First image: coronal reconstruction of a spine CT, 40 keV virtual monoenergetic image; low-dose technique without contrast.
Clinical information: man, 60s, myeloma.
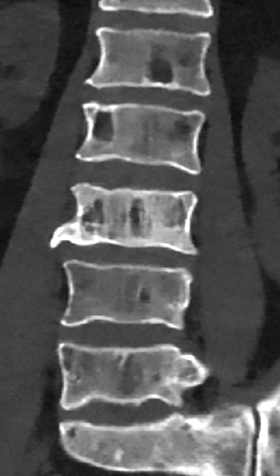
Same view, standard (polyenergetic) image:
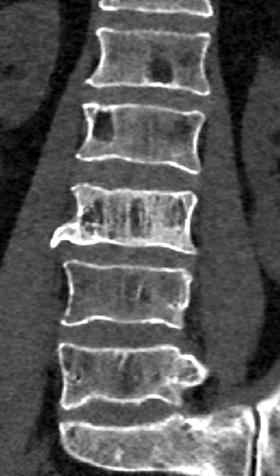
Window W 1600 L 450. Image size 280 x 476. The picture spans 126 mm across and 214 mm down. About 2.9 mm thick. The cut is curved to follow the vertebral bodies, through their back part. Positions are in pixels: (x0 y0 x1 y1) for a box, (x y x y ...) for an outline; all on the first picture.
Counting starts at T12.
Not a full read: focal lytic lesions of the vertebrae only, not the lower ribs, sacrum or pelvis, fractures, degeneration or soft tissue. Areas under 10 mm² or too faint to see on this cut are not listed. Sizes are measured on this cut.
Vertebrae in view: T12 to L5.
Vertebrae:
T12: (99 0 213 16); L1: (86 28 210 94); L2: (77 103 204 173); L3: (51 184 197 253); L4: (62 260 193 328); L5: (57 343 206 408)
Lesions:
| Finding | Size | Location |
|---|---|---|
| lytic lesion | 16 by 11 mm | (147 49 173 82) |
| lytic lesion | 14 by 8 mm | (94 112 111 140) |
| lytic lesion | 6 by 4 mm | (177 123 189 132) |
| lytic lesion | 13 by 8 mm | (81 200 102 222) |
| lytic lesion | 10 by 5 mm | (129 206 139 226) |
| lytic lesion | 5 by 4 mm | (140 290 149 300) |
| lytic lesion | 10 by 3 mm | (64 348 71 369) |